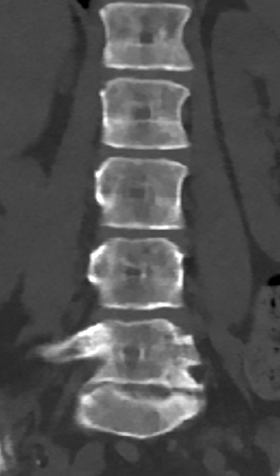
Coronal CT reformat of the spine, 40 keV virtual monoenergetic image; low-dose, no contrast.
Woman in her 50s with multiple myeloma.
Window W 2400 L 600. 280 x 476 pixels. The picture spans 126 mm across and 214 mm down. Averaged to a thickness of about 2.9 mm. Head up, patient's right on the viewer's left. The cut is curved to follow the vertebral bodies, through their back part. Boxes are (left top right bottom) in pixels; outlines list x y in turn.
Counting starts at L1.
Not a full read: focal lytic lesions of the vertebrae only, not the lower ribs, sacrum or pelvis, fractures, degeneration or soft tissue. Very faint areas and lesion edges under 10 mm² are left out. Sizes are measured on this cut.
The image shows L1 to L5.
Levels:
L1: (101 3 193 69)
L2: (101 77 189 148)
L3: (96 156 187 228)
L4: (88 237 182 309)
L5: (42 319 202 388)
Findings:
No lytic lesion is recorded on this cut.